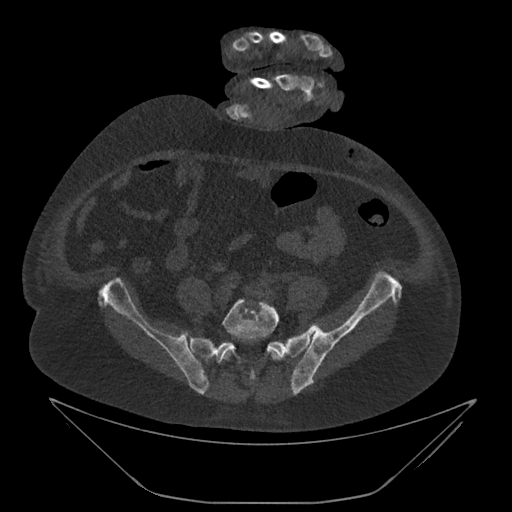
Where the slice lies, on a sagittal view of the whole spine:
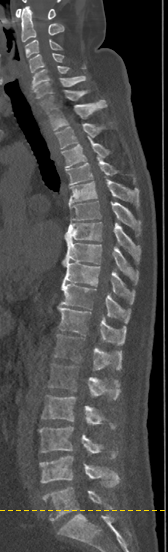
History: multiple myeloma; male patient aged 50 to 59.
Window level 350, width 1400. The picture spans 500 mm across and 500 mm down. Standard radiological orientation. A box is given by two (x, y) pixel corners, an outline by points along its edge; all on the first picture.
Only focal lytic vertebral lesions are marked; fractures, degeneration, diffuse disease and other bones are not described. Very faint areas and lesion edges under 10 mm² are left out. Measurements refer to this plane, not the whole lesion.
First image: axial CT slice of the trunk, conventional image; unenhanced low-dose dual-energy scan.
The slice passes through L5.
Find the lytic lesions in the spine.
| Finding | Size | Location |
|---|---|---|
| focal osteolytic lesion | 22 x 18 mm | (239, 300)-(260, 319) |